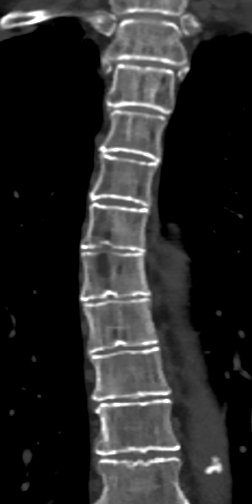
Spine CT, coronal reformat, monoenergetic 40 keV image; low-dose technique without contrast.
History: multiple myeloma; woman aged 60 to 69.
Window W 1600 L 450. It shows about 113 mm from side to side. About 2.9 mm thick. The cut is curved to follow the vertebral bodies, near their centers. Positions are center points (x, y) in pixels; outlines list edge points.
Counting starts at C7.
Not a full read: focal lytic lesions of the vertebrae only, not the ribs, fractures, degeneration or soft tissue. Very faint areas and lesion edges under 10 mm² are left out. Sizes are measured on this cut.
The image shows C7 to T10.
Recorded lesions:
5 x 4 mm focal osteolytic lesion, at center (116, 95).
13 x 5 mm focal osteolytic lesion, at center (163, 89).
15 x 6 mm focal osteolytic lesion, at center (103, 178).
9 x 5 mm focal osteolytic lesion, at center (101, 232).
13 x 7 mm focal osteolytic lesion, at center (102, 267).
8 x 7 mm focal osteolytic lesion, at center (108, 317).
Partly shown focal osteolytic lesion, at center (158, 487).